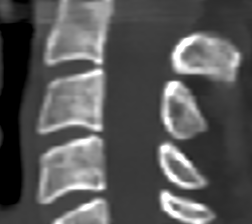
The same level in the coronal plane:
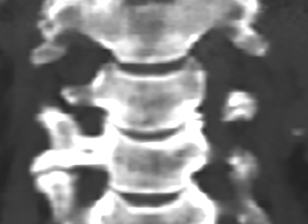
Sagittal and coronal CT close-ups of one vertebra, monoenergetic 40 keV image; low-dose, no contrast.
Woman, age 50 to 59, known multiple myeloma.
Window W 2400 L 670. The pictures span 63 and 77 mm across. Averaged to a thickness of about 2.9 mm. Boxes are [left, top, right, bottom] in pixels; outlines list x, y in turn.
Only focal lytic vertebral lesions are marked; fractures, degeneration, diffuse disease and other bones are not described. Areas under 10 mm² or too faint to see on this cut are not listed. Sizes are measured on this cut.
Region: cervical spine.
Centered on C3. Neighbors in view: C2, C4 and C5.
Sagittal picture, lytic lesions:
No lytic lesion is recorded on this cut.
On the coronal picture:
No lytic lesion is recorded on this cut.